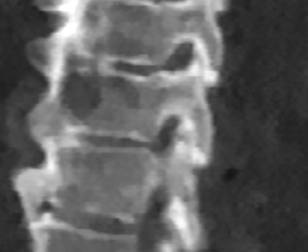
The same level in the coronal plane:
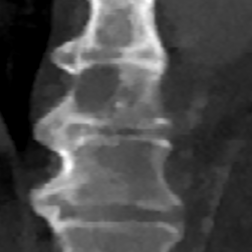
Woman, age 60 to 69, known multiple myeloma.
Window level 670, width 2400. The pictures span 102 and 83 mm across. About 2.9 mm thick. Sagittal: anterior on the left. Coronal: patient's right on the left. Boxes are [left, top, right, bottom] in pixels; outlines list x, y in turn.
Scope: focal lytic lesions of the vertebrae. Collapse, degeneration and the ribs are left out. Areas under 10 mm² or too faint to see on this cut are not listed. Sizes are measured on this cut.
Two enlarged CT reformats of a vertebra, sagittal then coronal, virtual monoenergetic reconstruction at 40 keV; unenhanced low-dose dual-energy scan.
Region: thoracic spine.
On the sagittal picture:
Focal lytic lesion, 2.2 x 1.5 cm, outline [72, 69, 75, 69, 81, 76, 90, 76, 93, 71, 96, 71, 102, 83, 112, 76, 123, 78, 125, 83, 123, 87, 103, 84, 100, 87, 101, 100, 97, 107, 82, 117, 78, 117, 63, 102, 63, 90, 69, 71].
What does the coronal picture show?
Focal lytic lesion, 1.8 x 1.2 cm, at [75, 65, 118, 110].
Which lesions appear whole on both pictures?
The lesion at [63, 69, 125, 117] (sagittal) is the one at [75, 65, 118, 110] (coronal): 21 mm front to back, 14 mm side to side, 16 mm tall.